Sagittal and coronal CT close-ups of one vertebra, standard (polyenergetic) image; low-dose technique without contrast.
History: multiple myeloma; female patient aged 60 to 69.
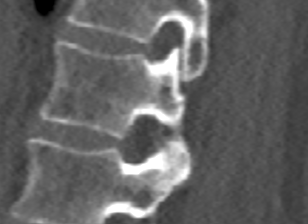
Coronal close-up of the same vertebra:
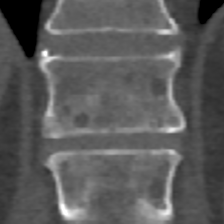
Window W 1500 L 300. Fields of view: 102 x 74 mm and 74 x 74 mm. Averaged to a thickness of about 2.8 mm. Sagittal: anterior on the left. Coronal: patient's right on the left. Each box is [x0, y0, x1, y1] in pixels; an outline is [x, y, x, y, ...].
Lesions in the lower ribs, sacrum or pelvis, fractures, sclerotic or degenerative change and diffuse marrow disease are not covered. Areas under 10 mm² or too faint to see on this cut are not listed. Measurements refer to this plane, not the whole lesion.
The pictures show the thoracic and lumbar spine.
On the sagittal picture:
7 x 4 mm osteolytic lesion, at [62, 93, 73, 113].
10 x 7 mm osteolytic lesion, at [94, 72, 119, 93].
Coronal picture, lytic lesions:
10 x 7 mm osteolytic lesion, at [57, 75, 84, 96].
5 x 4 mm osteolytic lesion, at [73, 114, 88, 127].
6 x 4 mm osteolytic lesion, at [152, 79, 165, 94].
6 x 5 mm osteolytic lesion, at [149, 180, 163, 197].
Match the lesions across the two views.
Sagittal [94, 72, 119, 93] matches coronal [57, 75, 84, 96]; AP 8 mm, transverse 9 mm, craniocaudal 7 mm.